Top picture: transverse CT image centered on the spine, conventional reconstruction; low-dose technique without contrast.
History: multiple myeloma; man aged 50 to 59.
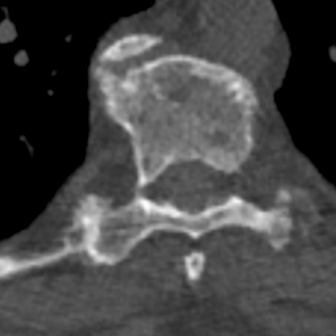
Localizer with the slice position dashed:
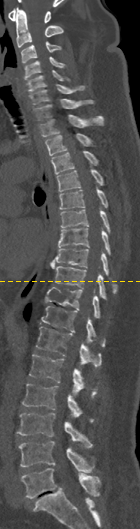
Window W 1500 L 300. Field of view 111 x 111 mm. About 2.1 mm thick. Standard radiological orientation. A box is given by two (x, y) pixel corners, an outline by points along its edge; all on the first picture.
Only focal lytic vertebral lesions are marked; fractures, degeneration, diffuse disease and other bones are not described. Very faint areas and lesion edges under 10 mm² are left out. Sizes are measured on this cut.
Levels in the slice: T8, T9 and T10.
Vertebra: (88, 55)-(291, 264).
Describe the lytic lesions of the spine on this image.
Focal osteolytic lesion, 1.3 x 0.5 cm, outline (192, 76) (196, 76) (202, 85) (192, 87) (189, 96) (183, 101) (169, 101) (168, 94) (181, 87). 0.6 x 0.4 cm focal osteolytic lesion, at (212, 132)-(228, 143).
In all, two focal osteolytic lesions on this image. The largest measures 1.3 x 0.5 cm.